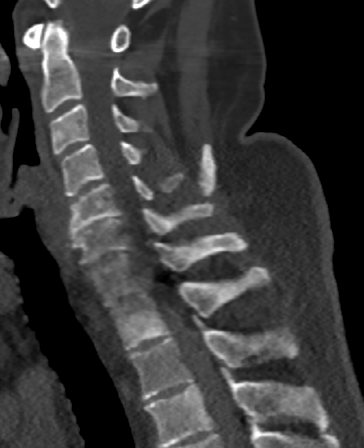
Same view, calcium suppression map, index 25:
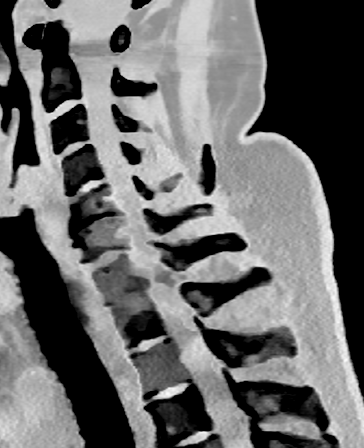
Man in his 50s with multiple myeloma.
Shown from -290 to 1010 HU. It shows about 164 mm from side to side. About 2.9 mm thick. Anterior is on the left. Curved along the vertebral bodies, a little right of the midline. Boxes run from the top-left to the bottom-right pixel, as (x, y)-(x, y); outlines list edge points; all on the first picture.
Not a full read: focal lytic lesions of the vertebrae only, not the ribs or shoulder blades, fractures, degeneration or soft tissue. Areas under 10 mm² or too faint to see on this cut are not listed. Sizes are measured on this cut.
Top picture: sagittal CT reformat of the spine, conventional image; low-dose technique without contrast.
Vertebrae in view: C1 to T4.
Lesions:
Focal lytic lesion, 0.6 x 0.3 cm, at (166, 424)-(173, 435).
Total: one focal lytic lesion.